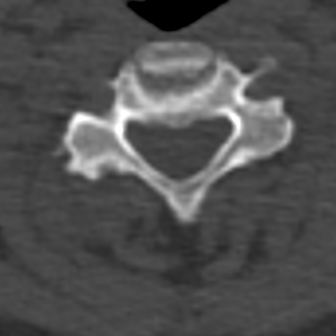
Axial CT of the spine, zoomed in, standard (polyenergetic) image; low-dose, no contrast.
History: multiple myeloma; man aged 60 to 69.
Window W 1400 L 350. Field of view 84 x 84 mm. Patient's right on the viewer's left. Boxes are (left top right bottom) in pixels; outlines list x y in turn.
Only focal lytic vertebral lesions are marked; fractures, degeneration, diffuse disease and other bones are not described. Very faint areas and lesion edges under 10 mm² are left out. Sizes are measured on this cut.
The slice lies in the cervical spine.
Vertebra: (61 58 294 221).
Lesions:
No lytic lesion is recorded on this cut.